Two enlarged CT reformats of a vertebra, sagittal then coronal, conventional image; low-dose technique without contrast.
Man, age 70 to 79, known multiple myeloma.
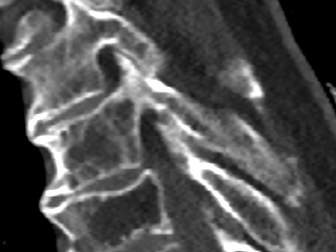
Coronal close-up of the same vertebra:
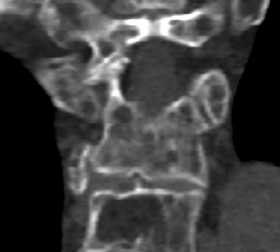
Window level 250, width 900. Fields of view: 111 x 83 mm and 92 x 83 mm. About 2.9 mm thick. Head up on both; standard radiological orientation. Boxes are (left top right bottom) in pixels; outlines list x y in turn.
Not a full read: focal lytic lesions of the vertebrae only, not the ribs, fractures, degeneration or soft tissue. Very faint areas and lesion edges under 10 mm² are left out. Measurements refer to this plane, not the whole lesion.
Thoracic spine.
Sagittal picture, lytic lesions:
| Finding | Size | Location |
|---|---|---|
| focal osteolytic lesion | 16 x 12 mm | (69 128 115 166) |
| focal osteolytic lesion | 11 x 8 mm | (105 103 130 134) |
| focal osteolytic lesion | 27 x 14 mm | outline (146 180 150 180 157 188 157 221 132 228 127 234 122 234 115 244 93 238 90 217 99 206 111 198 129 194) |
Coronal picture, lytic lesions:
| Label | Size on this cut | Position |
|---|---|---|
| focal osteolytic lesion | 11 x 7 mm | (110 107 132 138) |
| focal osteolytic lesion | 12 x 4 mm | in 2 parts (size of the first), (190 134 201 169) and (177 105 192 122) |
| focal osteolytic lesion | 24 x 17 mm | outline (132 196 152 196 162 202 162 216 168 231 160 247 155 244 153 230 149 230 146 237 135 237 128 248 123 246 121 239 106 242 98 239 98 218 104 201) |
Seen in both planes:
The lesion at (105 103 130 134) (sagittal) is the one at (110 107 132 138) (coronal): 8 mm front to back, 7 mm side to side, 10 mm tall.
The lesion at (90 180 157 244) (sagittal) is the one at (97 196 168 248) (coronal): 22 mm front to back, 24 mm side to side, 21 mm tall.